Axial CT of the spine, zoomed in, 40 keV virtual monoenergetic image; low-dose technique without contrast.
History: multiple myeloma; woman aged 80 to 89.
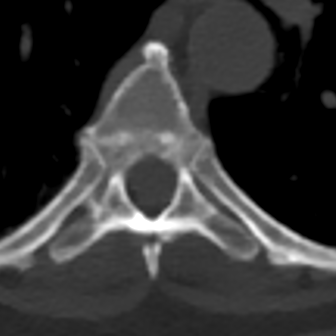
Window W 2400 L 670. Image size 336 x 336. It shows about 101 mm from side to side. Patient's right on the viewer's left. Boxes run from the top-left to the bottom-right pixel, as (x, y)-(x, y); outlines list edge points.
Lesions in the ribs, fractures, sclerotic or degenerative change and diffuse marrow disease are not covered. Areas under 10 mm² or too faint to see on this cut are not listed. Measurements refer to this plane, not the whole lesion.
Thoracic spine.
The slice cuts parts of T6 and T7.
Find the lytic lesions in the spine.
No lytic lesion is recorded on this cut.